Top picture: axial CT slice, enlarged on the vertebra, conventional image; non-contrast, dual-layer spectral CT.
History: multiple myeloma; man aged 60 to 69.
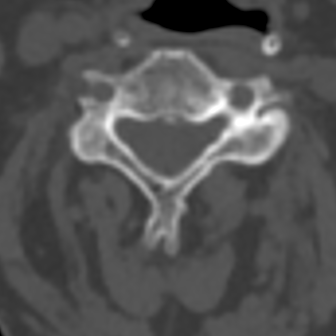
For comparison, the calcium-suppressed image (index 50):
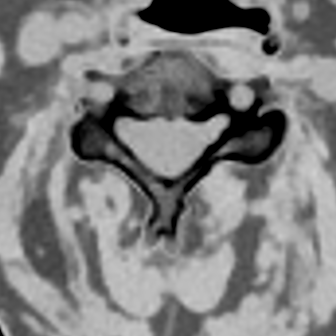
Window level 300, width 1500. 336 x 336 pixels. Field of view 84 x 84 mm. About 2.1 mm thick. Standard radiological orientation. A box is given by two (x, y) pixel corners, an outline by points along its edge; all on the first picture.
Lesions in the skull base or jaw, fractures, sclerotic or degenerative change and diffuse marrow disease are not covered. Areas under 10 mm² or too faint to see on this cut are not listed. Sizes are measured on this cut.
Region: cervical spine.
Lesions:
No lytic lesion was outlined on this cut.